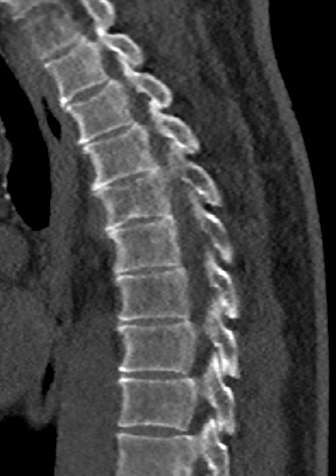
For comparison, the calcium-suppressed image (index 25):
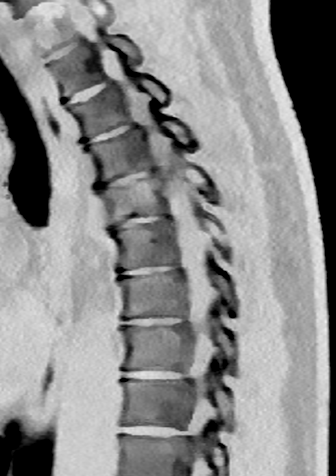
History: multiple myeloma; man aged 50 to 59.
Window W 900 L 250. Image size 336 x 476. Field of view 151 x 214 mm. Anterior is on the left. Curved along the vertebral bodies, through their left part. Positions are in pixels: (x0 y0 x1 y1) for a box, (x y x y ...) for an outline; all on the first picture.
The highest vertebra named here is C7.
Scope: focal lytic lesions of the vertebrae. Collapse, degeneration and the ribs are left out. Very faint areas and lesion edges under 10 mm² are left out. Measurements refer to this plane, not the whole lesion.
Top picture: sagittal CT reformat of the spine, standard (polyenergetic) image; non-contrast, dual-layer spectral CT.
The image shows C7 to T10.
Levels:
C7: (0 0 47 18)
T1: (25 0 114 58)
T2: (45 24 144 105)
T3: (65 59 172 142)
T4: (82 103 199 188)
T5: (95 145 222 228)
T6: (108 196 233 272)
T7: (117 253 237 320)
T8: (119 302 237 377)
T9: (119 354 235 433)
T10: (115 419 228 475)
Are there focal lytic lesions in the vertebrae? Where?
Focal lytic lesion, 21 mm, outline (46 3 53 3 61 7 61 17 58 17 57 10 51 11 53 28 46 34 44 39 50 41 50 48 41 46 34 36 36 25 43 23).